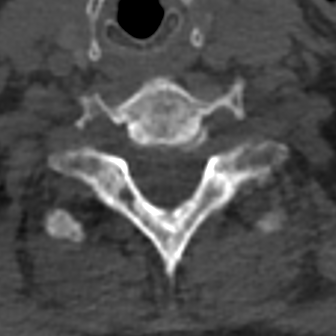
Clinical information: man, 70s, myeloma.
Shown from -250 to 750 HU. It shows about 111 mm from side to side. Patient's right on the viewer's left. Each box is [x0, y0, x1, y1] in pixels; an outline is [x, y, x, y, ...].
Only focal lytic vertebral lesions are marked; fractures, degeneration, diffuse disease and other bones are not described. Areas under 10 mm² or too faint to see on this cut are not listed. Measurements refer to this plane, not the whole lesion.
Transverse CT image centered on the spine, conventional image; non-contrast, dual-layer spectral CT.
The slice lies in the cervical and thoracic spine.
The slice cuts parts of C6, C7 and T1.
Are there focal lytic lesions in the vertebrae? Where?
Lytic lesion, 6 x 4 mm, at [119, 186, 133, 202].
Summary: one lytic lesion.